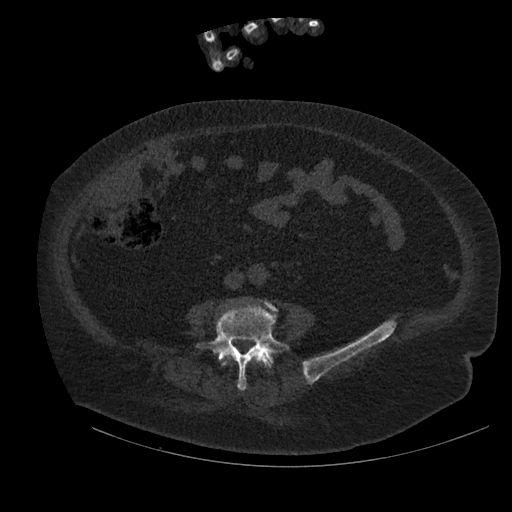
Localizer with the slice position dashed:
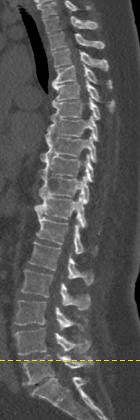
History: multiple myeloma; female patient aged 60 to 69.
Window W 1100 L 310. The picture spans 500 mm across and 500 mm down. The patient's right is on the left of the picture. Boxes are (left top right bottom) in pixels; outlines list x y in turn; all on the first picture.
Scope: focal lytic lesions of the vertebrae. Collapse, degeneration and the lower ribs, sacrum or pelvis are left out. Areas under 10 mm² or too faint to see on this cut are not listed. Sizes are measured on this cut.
Top picture: axial CT slice of the trunk, standard (polyenergetic) image; low-dose technique without contrast.
The slice passes through L5.
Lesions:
No lytic lesion is recorded on this cut.